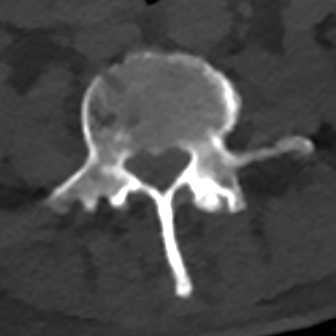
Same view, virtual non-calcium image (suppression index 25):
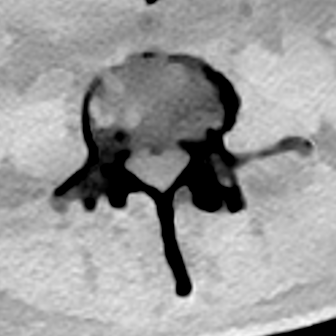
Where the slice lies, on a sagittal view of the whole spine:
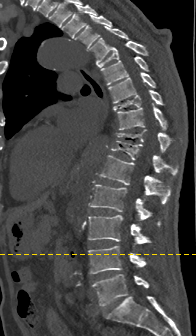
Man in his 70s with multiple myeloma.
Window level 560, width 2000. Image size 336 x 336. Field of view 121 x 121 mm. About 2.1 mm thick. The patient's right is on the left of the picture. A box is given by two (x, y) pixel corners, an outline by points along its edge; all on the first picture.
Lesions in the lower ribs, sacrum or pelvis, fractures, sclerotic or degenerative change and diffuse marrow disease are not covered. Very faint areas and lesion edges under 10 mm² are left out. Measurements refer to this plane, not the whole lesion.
First image: transverse CT image centered on the spine, virtual monoenergetic reconstruction at 40 keV; unenhanced low-dose dual-energy scan.
Levels in the slice: L3 and L4.
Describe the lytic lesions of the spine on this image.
| Label | Size on this cut | Position |
|---|---|---|
| focal osteolytic lesion | 12 mm | in 2 parts (size of the first), outline (90, 103) (91, 107) (104, 117) (110, 112) (114, 112) (116, 121) (111, 126) (96, 124) (90, 113) and (106, 74)-(127, 92) |